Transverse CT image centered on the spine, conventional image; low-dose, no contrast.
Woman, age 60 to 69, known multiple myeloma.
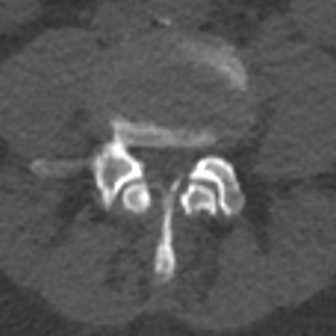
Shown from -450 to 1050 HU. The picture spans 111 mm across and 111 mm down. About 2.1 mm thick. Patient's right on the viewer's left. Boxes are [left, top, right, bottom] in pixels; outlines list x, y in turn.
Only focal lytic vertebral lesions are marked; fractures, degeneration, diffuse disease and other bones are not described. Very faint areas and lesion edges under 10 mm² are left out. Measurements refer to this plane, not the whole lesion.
The slice lies in the lumbar spine.
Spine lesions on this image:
No focal lytic lesion is marked on this image.